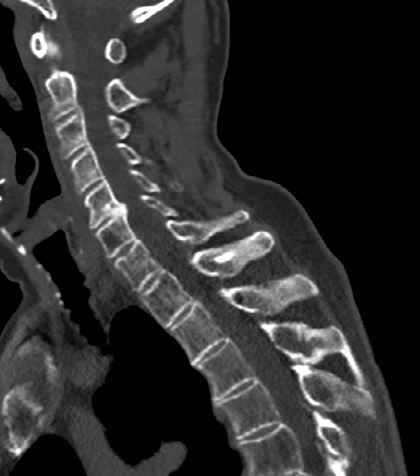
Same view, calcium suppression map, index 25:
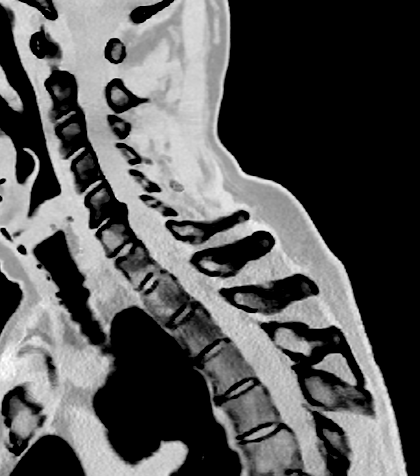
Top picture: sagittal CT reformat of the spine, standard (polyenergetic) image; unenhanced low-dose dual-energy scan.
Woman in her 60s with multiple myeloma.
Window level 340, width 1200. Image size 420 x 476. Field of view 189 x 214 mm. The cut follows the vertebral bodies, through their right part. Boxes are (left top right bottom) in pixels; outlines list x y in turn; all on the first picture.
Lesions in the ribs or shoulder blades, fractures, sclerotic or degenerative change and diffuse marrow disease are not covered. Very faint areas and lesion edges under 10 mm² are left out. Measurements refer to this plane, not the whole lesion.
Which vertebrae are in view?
Vertebrae in view: C1 to T6.
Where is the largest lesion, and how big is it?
16 x 8 mm focal osteolytic lesion, at (276 330 310 352).
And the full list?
- 9 x 6 mm focal osteolytic lesion, at (103 232 121 247).
- 7 x 2 mm focal osteolytic lesion, at (158 308 172 313).
- 16 x 8 mm focal osteolytic lesion, at (276 330 310 352).
- 14 x 7 mm focal osteolytic lesion, at (275 431 290 461).